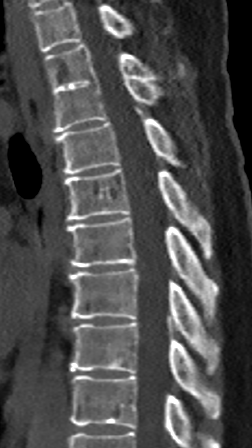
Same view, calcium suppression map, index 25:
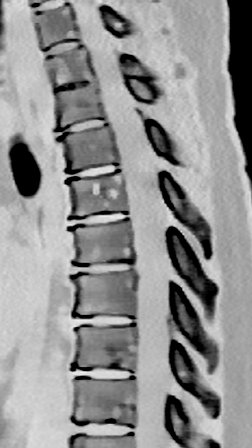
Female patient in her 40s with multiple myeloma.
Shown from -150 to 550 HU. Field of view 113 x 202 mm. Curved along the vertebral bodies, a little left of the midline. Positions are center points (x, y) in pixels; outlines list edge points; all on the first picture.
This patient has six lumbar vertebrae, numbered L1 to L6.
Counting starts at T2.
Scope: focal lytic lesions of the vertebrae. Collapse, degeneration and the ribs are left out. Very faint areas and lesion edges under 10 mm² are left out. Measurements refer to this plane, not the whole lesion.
Top picture: sagittal reconstruction of a spine CT, 80 keV virtual monoenergetic image; low-dose, no contrast.
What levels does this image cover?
Vertebrae in view: T2 to T11.
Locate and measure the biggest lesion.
10 x 5 mm focal lytic lesion, at center (62, 72).
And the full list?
- 10 x 5 mm focal lytic lesion, at center (62, 72).
- 6 x 3 mm focal lytic lesion, at center (87, 75).
- 5 x 2 mm focal lytic lesion, at center (95, 188).
- 5 x 3 mm focal lytic lesion, at center (113, 193).
- 6 x 3 mm focal lytic lesion, at center (116, 410).